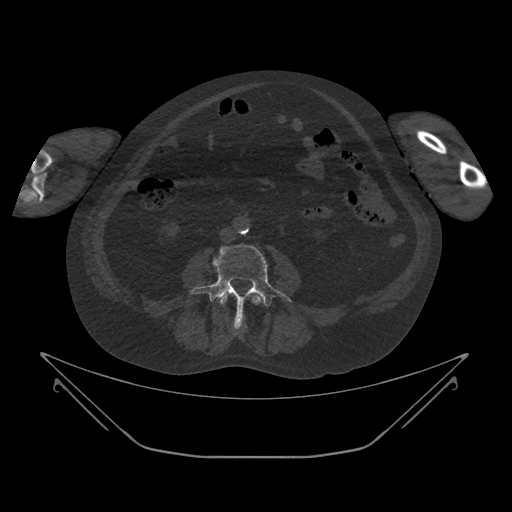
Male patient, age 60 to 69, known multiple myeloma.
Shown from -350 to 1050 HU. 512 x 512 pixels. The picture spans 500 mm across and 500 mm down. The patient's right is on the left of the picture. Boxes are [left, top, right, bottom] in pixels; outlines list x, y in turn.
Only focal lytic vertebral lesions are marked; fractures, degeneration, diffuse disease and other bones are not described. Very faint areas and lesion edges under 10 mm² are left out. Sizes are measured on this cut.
Transverse CT image of the body, conventional image; unenhanced low-dose dual-energy scan.
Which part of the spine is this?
Region: lumbar spine.
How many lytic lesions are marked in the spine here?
No lytic lesion is recorded on this cut.